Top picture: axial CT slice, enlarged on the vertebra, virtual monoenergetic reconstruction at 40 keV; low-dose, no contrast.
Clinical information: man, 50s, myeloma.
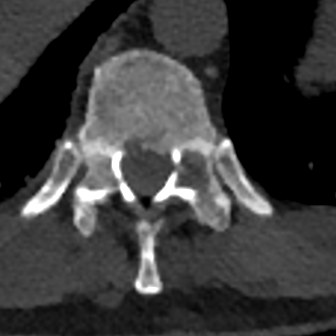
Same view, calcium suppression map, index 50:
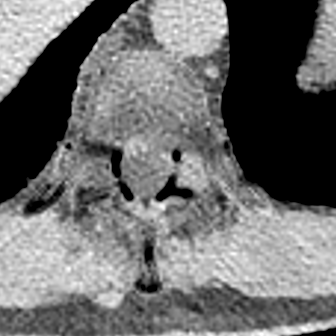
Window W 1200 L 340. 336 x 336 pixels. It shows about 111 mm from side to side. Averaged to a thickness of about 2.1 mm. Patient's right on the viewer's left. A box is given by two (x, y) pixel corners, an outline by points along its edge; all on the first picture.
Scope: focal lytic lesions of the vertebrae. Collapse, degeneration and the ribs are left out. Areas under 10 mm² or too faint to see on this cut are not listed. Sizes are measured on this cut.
Thoracic spine.
Spine lesions on this image:
[{"label": "lytic lesion", "size": "15 mm", "location": "(178, 152)-(209, 192)"}]